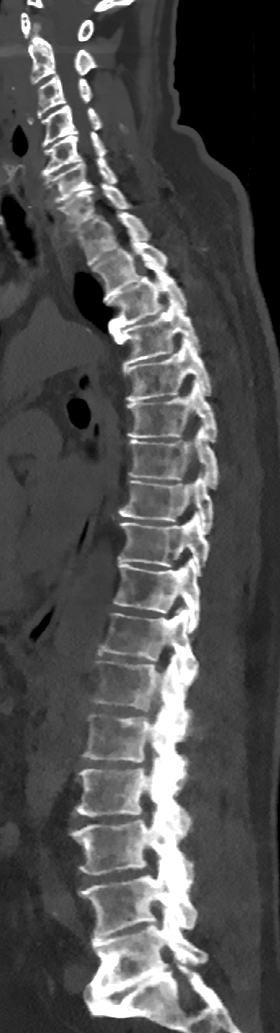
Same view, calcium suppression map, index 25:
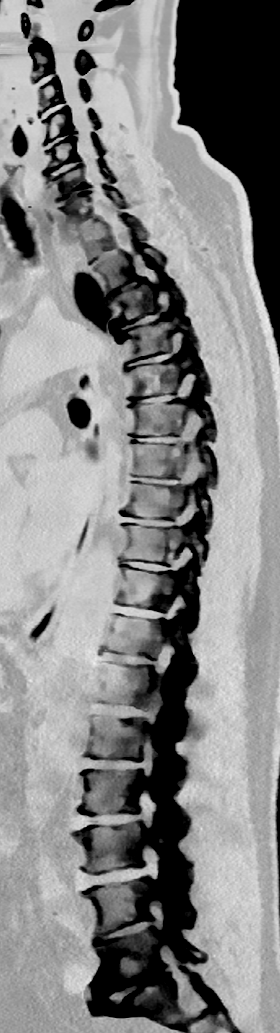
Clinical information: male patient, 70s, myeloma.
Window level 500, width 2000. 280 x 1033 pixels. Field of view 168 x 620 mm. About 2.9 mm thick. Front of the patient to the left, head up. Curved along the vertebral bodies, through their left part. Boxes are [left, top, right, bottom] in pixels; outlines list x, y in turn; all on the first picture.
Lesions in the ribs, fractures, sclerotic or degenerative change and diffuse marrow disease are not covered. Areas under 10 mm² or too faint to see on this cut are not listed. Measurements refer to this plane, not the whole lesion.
First image: sagittal CT reformat of the spine, 40 keV virtual monoenergetic image; low-dose technique without contrast.
The image shows C1 to L5.
Levels:
C1: [22, 13, 92, 41]
C2: [28, 38, 95, 82]
C3: [38, 75, 91, 117]
C4: [43, 105, 100, 145]
C5: [43, 132, 105, 177]
C6: [46, 157, 117, 202]
C7: [59, 184, 130, 231]
T1: [78, 212, 149, 264]
T2: [93, 236, 166, 299]
T3: [109, 266, 185, 330]
T4: [112, 300, 200, 365]
T5: [124, 339, 209, 400]
T6: [128, 380, 216, 441]
T7: [129, 428, 218, 488]
T8: [119, 477, 211, 533]
T9: [119, 513, 208, 575]
T10: [113, 560, 198, 631]
T11: [100, 610, 196, 683]
T12: [92, 654, 188, 740]
L1: [84, 708, 185, 792]
L2: [77, 759, 190, 839]
L3: [71, 811, 192, 892]
L4: [80, 860, 196, 940]
L5: [90, 909, 206, 994]
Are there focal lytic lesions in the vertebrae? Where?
Osteolytic lesion, 5 mm, at [38, 55, 43, 62]. 7 mm osteolytic lesion, at [44, 86, 53, 97]. 14 mm osteolytic lesion, at [51, 115, 61, 137]. Osteolytic lesion, 8 mm, at [58, 146, 66, 158]. 11 mm osteolytic lesion, at [64, 170, 79, 180]. 7 mm osteolytic lesion, at [84, 232, 94, 238]. Osteolytic lesion, 4 mm, at [136, 292, 140, 298]. 11 mm osteolytic lesion, at [141, 335, 150, 352]. Osteolytic lesion, 16 mm, at [138, 372, 159, 392]. Osteolytic lesion, 15 mm, at [148, 409, 167, 433]. 5 mm osteolytic lesion, at [137, 448, 144, 455]. Osteolytic lesion, 7 mm, seen as 2 separate areas, of which the first was measured, [155, 466, 165, 474] and [158, 449, 165, 458]. 6 mm osteolytic lesion, at [171, 448, 179, 456]. 10 mm osteolytic lesion, at [155, 493, 169, 503]. Osteolytic lesion, 4 mm, at [168, 553, 172, 558]. 5 mm osteolytic lesion, at [170, 541, 176, 549]. Osteolytic lesion, 22 mm, outline [136, 572, 142, 575, 149, 574, 149, 578, 154, 581, 155, 585, 144, 600, 133, 600, 131, 603, 129, 603, 128, 595, 131, 595, 133, 598, 137, 593, 136, 588, 134, 586, 136, 582, 134, 576]. Osteolytic lesion, 10 mm, at [114, 617, 125, 632]. Osteolytic lesion, 8 mm, at [94, 717, 102, 729]. 8 mm osteolytic lesion, at [95, 788, 102, 801]. Osteolytic lesion, 12 mm, at [121, 958, 136, 973].
Total: 21 osteolytic lesions. Largest: 22 mm.